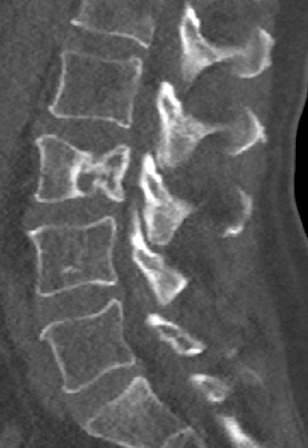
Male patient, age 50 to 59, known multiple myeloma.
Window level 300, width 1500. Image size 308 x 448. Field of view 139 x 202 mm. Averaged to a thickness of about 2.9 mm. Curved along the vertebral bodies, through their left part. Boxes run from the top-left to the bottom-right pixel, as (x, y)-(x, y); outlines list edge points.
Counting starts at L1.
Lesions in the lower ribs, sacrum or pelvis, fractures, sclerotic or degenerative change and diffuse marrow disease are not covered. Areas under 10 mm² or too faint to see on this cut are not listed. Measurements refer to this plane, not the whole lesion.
Sagittal CT reformat of the spine, conventional reconstruction; unenhanced low-dose dual-energy scan.
Levels shown: L1 to L5.
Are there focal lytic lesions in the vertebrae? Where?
Focal osteolytic lesion, partly shown, at (132, 0)-(154, 16). Focal osteolytic lesion, 14 x 8 mm, in 2 parts (size of the first), outline (85, 175) (93, 175) (91, 184) (88, 187) (92, 190) (99, 189) (104, 196) (90, 196) (79, 187) (79, 178) and (108, 156)-(120, 165).
Total: two focal osteolytic lesions.